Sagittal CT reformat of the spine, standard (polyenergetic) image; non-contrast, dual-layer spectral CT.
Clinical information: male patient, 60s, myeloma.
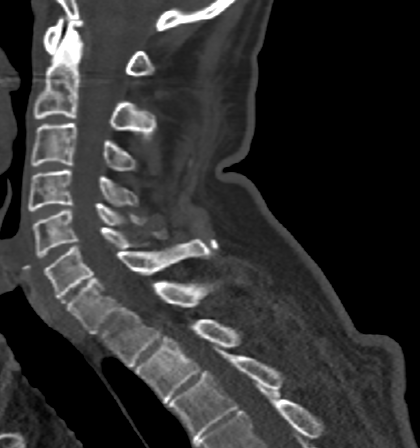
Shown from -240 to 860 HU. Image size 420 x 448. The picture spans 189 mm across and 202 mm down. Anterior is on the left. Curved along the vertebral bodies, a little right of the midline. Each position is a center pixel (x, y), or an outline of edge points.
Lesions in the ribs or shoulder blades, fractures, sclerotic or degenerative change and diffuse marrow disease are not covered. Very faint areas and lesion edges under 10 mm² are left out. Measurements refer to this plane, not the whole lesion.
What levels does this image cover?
The image shows C1 to T4.
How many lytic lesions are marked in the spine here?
Five osteolytic lesions.
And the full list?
- Osteolytic lesion, 6 mm, seen as 2 separate areas, of which the first was measured, center (63, 91) and center (66, 105).
- Osteolytic lesion, 6 mm, at center (40, 152).
- Osteolytic lesion, 6 mm, at center (38, 198).
- Osteolytic lesion, 7 mm, at center (43, 231).
- Osteolytic lesion, 12 mm, at center (120, 328); attenuation near 100 HU.